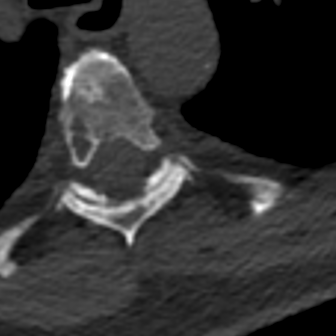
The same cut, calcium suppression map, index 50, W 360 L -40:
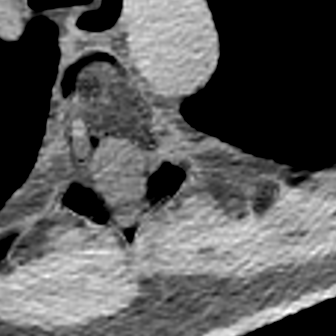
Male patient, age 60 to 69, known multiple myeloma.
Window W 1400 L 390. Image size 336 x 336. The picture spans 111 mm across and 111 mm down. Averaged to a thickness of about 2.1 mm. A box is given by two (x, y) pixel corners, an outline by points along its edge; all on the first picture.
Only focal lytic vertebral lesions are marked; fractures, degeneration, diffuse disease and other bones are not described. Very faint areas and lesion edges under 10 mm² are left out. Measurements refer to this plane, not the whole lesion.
Top picture: spine CT, axial close-up, conventional reconstruction; non-contrast, dual-layer spectral CT.
The slice lies in the thoracic spine.
The vertebra's cross-section is at (59, 62)-(187, 243).
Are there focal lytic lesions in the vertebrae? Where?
14 x 5 mm lytic lesion, at (73, 118)-(89, 158).
In all, one lytic lesion on this image.